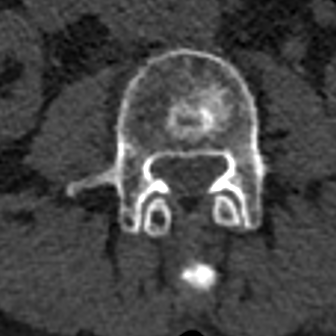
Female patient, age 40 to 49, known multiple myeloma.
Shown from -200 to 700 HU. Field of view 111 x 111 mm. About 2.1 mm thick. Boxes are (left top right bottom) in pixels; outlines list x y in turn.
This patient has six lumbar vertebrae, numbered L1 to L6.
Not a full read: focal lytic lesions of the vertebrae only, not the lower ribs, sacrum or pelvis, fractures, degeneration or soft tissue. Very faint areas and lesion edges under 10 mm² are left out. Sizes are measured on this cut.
Transverse CT image centered on the spine, conventional image; low-dose technique without contrast.
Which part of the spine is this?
Region: lumbar spine.
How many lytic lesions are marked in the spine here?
One focal lytic lesion.
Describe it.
- 8 mm focal lytic lesion, at (192 57 205 77).